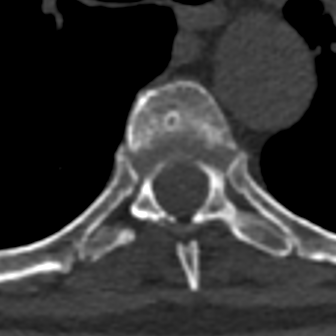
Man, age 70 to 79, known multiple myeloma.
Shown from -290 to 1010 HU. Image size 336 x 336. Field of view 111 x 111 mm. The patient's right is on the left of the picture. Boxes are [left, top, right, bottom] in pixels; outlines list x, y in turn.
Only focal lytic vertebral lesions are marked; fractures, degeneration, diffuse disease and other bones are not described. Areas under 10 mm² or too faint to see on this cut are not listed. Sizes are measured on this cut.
Axial CT of the spine, zoomed in, conventional image; non-contrast, dual-layer spectral CT.
Thoracic spine.
Levels in the slice: T5 and T6.
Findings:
No lytic lesion was outlined on this cut.